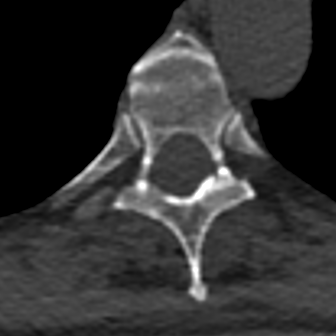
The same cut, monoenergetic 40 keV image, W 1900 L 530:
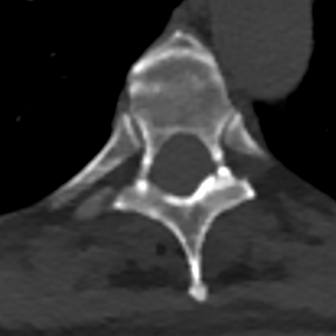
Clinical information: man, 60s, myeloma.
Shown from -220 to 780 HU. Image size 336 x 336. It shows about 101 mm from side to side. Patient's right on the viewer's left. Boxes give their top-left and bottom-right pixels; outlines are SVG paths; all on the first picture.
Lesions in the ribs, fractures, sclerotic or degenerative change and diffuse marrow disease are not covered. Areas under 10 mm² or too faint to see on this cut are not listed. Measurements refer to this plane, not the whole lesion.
Top picture: axial CT slice, enlarged on the vertebra, conventional image; low-dose, no contrast.
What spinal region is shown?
Region: thoracic spine.
The vertebra's cross-section is at x1=78 y1=73 x2=255 y2=299.
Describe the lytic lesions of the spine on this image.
No lytic lesion is recorded on this cut.